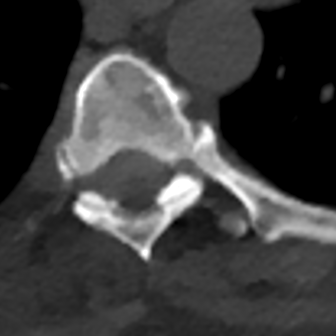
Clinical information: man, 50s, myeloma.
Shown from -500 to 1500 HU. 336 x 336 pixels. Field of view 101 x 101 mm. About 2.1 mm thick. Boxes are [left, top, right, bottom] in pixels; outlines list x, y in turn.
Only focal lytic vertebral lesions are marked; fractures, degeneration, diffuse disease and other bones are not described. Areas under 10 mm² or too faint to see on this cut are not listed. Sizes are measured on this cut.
Axial CT slice, enlarged on the vertebra, monoenergetic 40 keV image; low-dose, no contrast.
The slice lies in the thoracic spine.
The vertebra's cross-section is at [63, 55, 199, 257].
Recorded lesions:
| Finding | Size | Location |
|---|---|---|
| osteolytic lesion | 8 by 4 mm | [105, 61, 121, 86] |
| osteolytic lesion | 9 by 5 mm | [138, 94, 158, 118] |